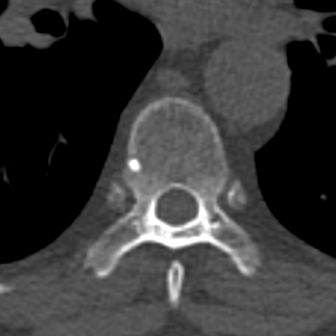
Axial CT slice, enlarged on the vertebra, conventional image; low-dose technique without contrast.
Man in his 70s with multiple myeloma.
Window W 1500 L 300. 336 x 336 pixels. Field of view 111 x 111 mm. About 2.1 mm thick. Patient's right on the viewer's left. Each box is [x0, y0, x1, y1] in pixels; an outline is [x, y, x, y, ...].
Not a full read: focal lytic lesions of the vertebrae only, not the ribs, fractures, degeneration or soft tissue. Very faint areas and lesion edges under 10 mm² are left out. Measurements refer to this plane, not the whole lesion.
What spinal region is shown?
Thoracic spine.
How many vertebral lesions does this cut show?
One focal lytic lesion.
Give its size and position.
- Focal lytic lesion, 0.6 x 0.5 cm, at [178, 113, 192, 129].